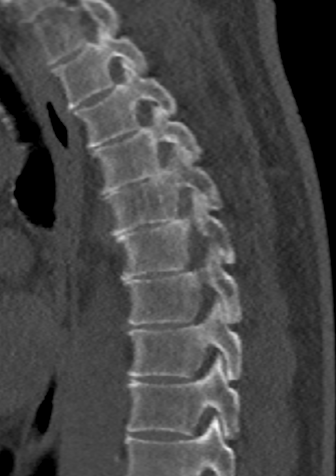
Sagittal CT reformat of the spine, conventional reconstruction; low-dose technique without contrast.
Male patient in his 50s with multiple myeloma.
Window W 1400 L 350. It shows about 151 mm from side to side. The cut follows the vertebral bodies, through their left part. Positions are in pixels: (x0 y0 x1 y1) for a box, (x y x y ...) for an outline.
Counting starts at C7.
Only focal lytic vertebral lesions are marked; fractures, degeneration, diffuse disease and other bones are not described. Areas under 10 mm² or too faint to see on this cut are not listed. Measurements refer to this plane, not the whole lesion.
The image shows C7 to T10.
Recorded lesions:
Focal osteolytic lesion, 2.2 x 1.0 cm, outline (56 7 65 11 71 11 72 13 68 15 67 22 64 21 64 16 61 14 59 16 59 21 51 26 59 31 54 37 54 46 56 47 57 52 52 54 47 48 47 36 43 27 51 23 51 12). 0.8 x 0.4 cm focal osteolytic lesion, at (147 192 158 209).
Summary: two focal osteolytic lesions. The largest measures 2.2 x 1.0 cm.